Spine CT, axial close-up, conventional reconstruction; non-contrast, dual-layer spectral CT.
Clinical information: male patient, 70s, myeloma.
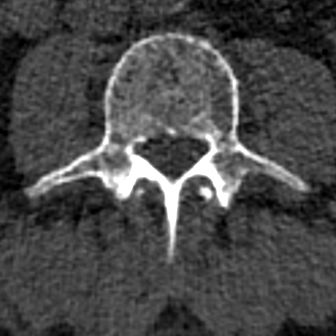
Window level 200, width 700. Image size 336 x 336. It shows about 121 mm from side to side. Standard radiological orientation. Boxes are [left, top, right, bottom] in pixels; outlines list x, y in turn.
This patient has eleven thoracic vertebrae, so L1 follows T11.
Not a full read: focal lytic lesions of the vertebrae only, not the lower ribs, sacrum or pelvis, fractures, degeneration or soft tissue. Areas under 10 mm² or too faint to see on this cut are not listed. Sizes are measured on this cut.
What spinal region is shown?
Region: lumbar spine.
This is L4.
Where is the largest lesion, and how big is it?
Osteolytic lesion, 22 by 8 mm, outline [219, 76, 224, 76, 229, 80, 227, 91, 229, 104, 232, 108, 232, 117, 229, 121, 231, 127, 223, 137, 222, 132, 211, 117, 213, 105, 211, 91]; attenuation near 50 HU.
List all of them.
- Osteolytic lesion, 22 by 8 mm, outline [219, 76, 224, 76, 229, 80, 227, 91, 229, 104, 232, 108, 232, 117, 229, 121, 231, 127, 223, 137, 222, 132, 211, 117, 213, 105, 211, 91]; attenuation near 50 HU.
- Osteolytic lesion, 13 by 8 mm, outline [235, 152, 240, 153, 250, 162, 247, 165, 239, 165, 233, 173, 225, 167, 222, 161, 215, 162, 218, 155, 225, 158]; attenuation near 90 HU.